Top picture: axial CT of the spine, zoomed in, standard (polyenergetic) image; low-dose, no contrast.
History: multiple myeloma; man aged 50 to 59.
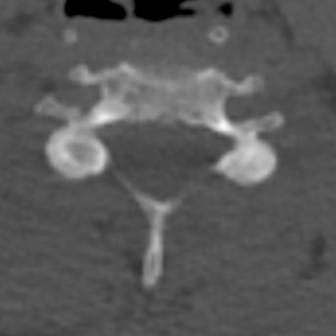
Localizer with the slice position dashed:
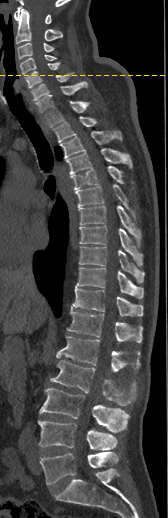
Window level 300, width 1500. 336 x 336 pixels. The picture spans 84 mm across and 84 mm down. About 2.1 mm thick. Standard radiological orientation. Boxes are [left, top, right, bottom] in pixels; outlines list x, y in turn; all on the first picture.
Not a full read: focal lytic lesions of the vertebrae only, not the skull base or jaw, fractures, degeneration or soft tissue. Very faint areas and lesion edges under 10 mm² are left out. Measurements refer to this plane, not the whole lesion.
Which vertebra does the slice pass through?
The slice cuts parts of C5 and C6.
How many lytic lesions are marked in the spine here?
No lytic lesion is recorded on this cut.